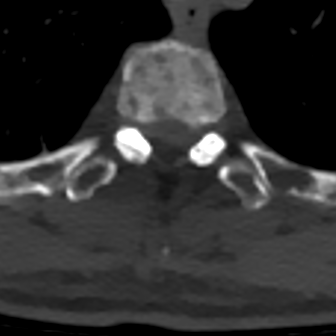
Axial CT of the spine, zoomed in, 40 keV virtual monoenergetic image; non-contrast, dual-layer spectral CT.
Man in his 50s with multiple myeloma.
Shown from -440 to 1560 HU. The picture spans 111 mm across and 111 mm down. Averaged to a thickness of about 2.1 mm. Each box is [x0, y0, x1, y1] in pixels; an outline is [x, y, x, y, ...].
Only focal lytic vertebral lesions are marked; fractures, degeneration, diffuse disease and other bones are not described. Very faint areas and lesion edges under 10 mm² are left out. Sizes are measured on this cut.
Thoracic spine.
The slice cuts parts of T2 and T3.
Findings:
6 mm osteolytic lesion, at [129, 94, 137, 112].
5 mm osteolytic lesion, at [155, 105, 166, 118].